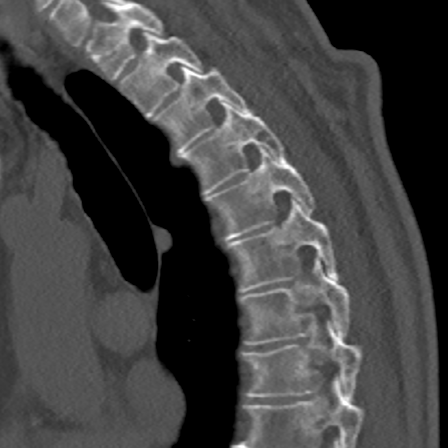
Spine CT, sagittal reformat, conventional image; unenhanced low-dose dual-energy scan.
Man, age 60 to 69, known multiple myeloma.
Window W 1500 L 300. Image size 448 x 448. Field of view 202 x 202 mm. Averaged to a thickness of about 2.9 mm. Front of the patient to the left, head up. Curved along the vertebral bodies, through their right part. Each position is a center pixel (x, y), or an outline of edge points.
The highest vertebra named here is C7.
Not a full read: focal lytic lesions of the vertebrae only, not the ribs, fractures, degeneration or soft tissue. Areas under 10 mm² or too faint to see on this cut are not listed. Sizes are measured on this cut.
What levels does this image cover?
Vertebrae in view: C7 to T9.
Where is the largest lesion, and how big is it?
Osteolytic lesion, 10 x 5 mm, at center (280, 303).
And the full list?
Osteolytic lesion, 7 x 4 mm, at center (99, 40).
Osteolytic lesion, 6 x 4 mm, at center (235, 162).
Osteolytic lesion, 10 x 5 mm, at center (280, 303).
Osteolytic lesion, 6 x 4 mm, at center (316, 379).
Osteolytic lesion, 6 x 3 mm, at center (296, 439).